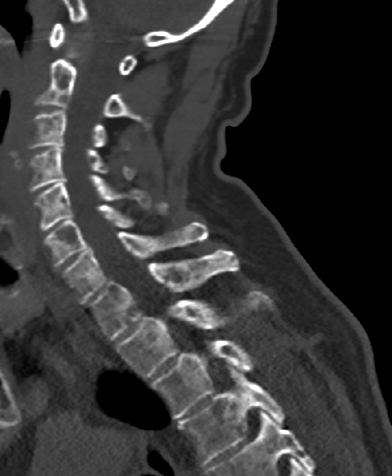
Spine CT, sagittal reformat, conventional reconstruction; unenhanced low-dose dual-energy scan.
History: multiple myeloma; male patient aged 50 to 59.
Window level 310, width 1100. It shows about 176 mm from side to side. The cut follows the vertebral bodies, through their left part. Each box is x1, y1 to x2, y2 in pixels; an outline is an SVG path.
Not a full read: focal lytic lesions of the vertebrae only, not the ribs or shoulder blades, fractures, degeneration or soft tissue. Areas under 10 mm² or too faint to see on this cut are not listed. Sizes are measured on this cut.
Levels shown: C1 to T6.
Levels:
C1: x1=50 y1=23 x2=136 y2=75; C2: x1=37 y1=59 x2=127 y2=116; C3: x1=30 y1=110 x2=105 y2=147; C4: x1=30 y1=147 x2=133 y2=190; C5: x1=35 y1=176 x2=149 y2=229; C6: x1=45 y1=205 x2=164 y2=266; C7: x1=63 y1=223 x2=207 y2=303; T1: x1=91 y1=250 x2=238 y2=339; T2: x1=117 y1=295 x2=270 y2=376; T3: x1=152 y1=340 x2=251 y2=418; T4: x1=178 y1=373 x2=283 y2=463; T5: x1=206 y1=413 x2=314 y2=475; T6: x1=291 y1=459 x2=313 y2=475
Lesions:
- Focal osteolytic lesion, 6 by 3 mm, at x1=59 y1=75 x2=66 y2=88.
- Focal osteolytic lesion, 9 by 7 mm, at x1=57 y1=227 x2=75 y2=243.
- Focal osteolytic lesion, 6 by 4 mm, at x1=109 y1=285 x2=118 y2=298.
- Focal osteolytic lesion, 5 by 2 mm, at x1=147 y1=335 x2=157 y2=340.
- Focal osteolytic lesion, 14 by 9 mm, outline M173 373H177L181 377L182 385L188 392L187 399L176 401V394L178 392L163 384V380Z.
- Focal osteolytic lesion, 6 by 4 mm, at x1=206 y1=437 x2=216 y2=449.
- Focal osteolytic lesion, 12 by 6 mm, at x1=211 y1=400 x2=224 y2=425.